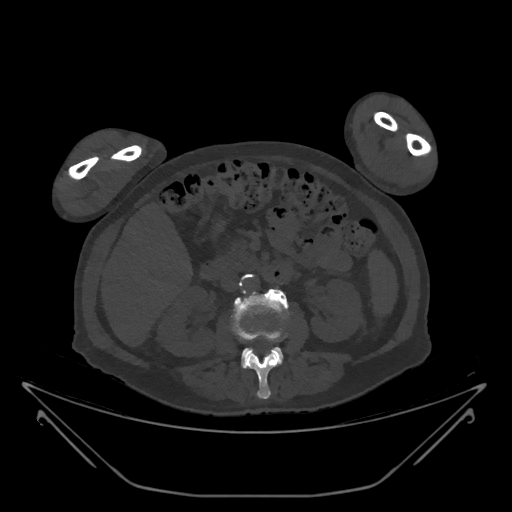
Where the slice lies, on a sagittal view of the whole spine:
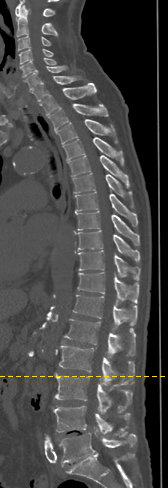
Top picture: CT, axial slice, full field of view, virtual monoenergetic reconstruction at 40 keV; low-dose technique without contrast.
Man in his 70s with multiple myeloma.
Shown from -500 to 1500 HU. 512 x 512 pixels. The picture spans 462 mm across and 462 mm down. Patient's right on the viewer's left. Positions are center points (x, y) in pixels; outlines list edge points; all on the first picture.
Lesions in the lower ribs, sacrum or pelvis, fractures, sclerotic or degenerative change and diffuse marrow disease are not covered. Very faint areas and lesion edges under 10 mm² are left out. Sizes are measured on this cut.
The slice cuts parts of L2 and L3.
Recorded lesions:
No focal lytic lesion is marked on this image.